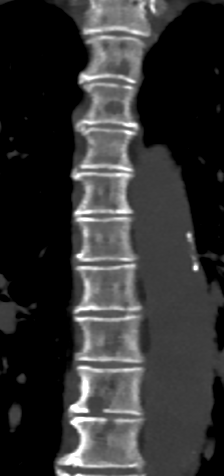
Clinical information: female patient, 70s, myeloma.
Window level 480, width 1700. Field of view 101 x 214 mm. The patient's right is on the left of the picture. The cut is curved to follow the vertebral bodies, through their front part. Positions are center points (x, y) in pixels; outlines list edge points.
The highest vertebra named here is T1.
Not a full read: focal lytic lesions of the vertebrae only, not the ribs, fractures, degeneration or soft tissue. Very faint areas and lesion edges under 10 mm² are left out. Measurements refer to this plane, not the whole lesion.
Coronal reconstruction of a spine CT, 40 keV virtual monoenergetic image; unenhanced low-dose dual-energy scan.
The image shows T1 to T10.
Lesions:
[{"label": "osteolytic lesion", "size": "10 x 7 mm", "location": "center (117, 67)"},
{"label": "osteolytic lesion", "size": "9 x 6 mm", "location": "center (113, 107)"},
{"label": "osteolytic lesion", "size": "13 x 3 mm", "location": "center (106, 159)"},
{"label": "osteolytic lesion", "size": "6 x 3 mm", "location": "center (106, 191)"},
{"label": "osteolytic lesion", "size": "12 x 7 mm", "location": "center (111, 340)"},
{"label": "osteolytic lesion", "size": "12 x 9 mm", "location": "seen as 2 separate areas, of which the first was measured, center (97, 401) and center (107, 384)"},
{"label": "osteolytic lesion", "size": "13 x 8 mm", "location": "center (103, 434)"}]